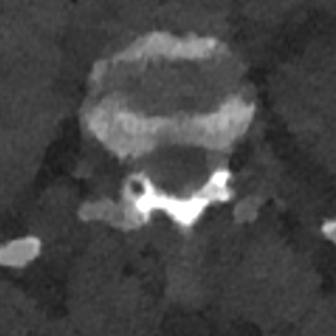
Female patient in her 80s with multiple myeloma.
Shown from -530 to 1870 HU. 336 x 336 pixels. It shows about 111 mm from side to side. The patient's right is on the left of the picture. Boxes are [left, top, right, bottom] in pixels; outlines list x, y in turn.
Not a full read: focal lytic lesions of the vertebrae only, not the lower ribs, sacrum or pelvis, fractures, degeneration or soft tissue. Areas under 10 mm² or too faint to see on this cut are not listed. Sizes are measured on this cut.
Axial CT slice, enlarged on the vertebra, virtual monoenergetic reconstruction at 40 keV; low-dose technique without contrast.
Region: lumbar spine.
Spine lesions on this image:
No lytic lesion was outlined on this cut.